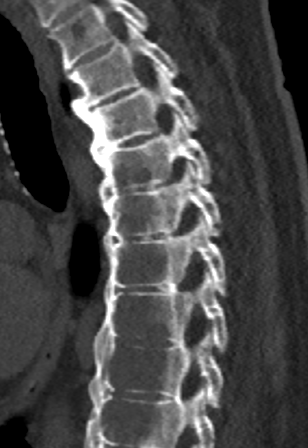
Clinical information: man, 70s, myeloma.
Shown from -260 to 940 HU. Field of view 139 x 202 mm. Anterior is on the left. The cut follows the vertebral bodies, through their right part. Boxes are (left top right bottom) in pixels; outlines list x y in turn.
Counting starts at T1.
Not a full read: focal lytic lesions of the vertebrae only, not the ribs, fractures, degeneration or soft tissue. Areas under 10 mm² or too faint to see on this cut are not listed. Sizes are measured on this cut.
Sagittal reconstruction of a spine CT, conventional image; non-contrast, dual-layer spectral CT.
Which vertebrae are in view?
Levels shown: T1 to T10.
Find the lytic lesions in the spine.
- Lytic lesion, 8 x 6 mm, at (71 20 85 37).
- Lytic lesion, 17 x 10 mm, at (114 164 150 186).
- Lytic lesion, 13 x 10 mm, at (119 209 148 232).
- Lytic lesion, 24 x 18 mm, outline (141 244 155 246 153 251 165 256 166 261 161 273 145 284 121 283 119 281 119 265 123 253 133 245).
- Lytic lesion, 28 x 20 mm, outline (125 295 150 296 152 304 150 312 153 320 165 325 168 335 159 340 141 339 139 336 131 340 117 340 119 334 114 314 117 300).
- Lytic lesion, 28 x 20 mm, outline (118 346 138 349 153 347 164 351 166 357 163 369 157 377 161 388 118 389 113 386 107 365).
- Lytic lesion, 26 x 20 mm, outline (111 400 152 406 150 429 146 438 135 443 123 443 104 435 106 427 101 423 101 412).